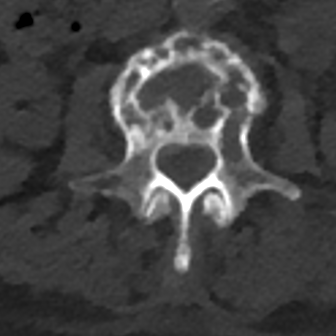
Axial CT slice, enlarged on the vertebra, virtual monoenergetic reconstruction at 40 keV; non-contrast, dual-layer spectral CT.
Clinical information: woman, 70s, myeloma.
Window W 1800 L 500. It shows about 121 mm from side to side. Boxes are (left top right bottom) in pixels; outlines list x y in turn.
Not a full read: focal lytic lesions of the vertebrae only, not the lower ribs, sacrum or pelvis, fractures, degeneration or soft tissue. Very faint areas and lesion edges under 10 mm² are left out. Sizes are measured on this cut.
Region: lumbar spine.
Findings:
1.7 x 1.5 cm focal osteolytic lesion, in 6 parts (size of the first), outline (189 62 192 63 191 74 195 72 198 63 203 66 205 74 208 72 208 80 213 85 211 90 205 91 196 98 197 104 186 109 169 95 169 74), outline (235 112 238 122 238 143 241 147 241 158 238 161 233 161 229 170 229 162 221 153 223 128 234 117), outline (235 70 241 74 244 80 236 85 244 93 244 100 237 107 230 107 221 101 221 97 228 97 231 90 229 74), outline (209 104 217 110 217 116 209 125 203 126 193 115 200 108), (237 170 260 187) and (182 38 198 47).